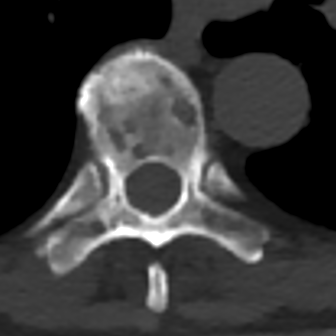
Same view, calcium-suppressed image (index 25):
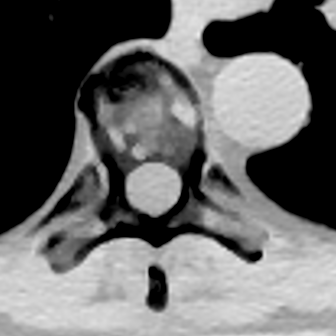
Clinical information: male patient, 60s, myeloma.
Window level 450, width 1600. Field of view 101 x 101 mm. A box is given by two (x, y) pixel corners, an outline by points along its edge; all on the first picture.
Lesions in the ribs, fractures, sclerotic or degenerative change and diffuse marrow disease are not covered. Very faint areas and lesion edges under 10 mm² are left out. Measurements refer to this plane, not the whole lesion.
Top picture: axial CT slice, enlarged on the vertebra, monoenergetic 40 keV image; non-contrast, dual-layer spectral CT.
Region: thoracic spine.
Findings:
[{"label": "lytic lesion", "size": "0.7 x 0.4 cm", "location": "(110, 128)-(122, 149)"},
{"label": "lytic lesion", "size": "0.5 x 0.3 cm", "location": "(133, 143)-(145, 159)"},
{"label": "lytic lesion", "size": "1.0 x 0.6 cm", "location": "(172, 98)-(196, 126)"}]